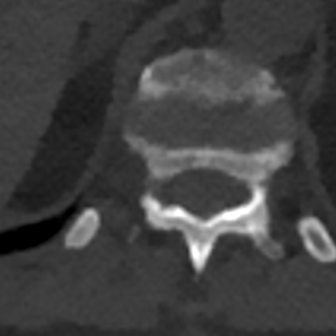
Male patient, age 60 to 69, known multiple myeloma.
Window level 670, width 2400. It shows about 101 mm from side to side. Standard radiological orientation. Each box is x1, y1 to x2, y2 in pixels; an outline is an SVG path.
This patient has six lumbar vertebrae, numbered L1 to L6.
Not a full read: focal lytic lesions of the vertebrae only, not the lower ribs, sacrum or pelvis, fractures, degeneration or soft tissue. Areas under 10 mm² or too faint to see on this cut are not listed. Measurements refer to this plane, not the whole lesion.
Transverse CT image centered on the spine, virtual monoenergetic reconstruction at 40 keV; low-dose technique without contrast.
The slice lies in the thoracic and lumbar spine.
Recorded lesions:
No lytic lesion was outlined on this cut.